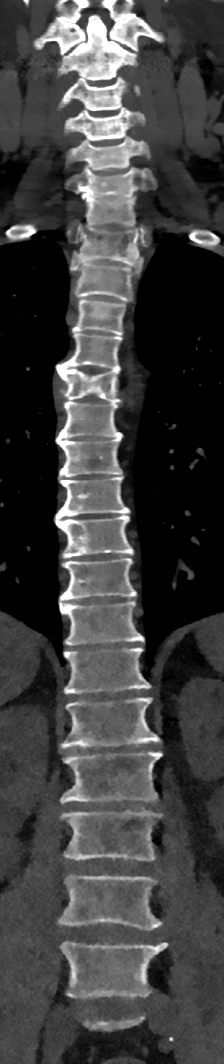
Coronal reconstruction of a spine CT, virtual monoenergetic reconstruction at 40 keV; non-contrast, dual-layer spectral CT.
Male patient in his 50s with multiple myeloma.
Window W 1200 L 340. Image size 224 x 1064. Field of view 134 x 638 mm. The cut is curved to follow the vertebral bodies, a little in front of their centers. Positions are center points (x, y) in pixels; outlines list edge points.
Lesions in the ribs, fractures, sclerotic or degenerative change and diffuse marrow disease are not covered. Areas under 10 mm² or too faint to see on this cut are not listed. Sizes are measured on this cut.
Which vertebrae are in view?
Vertebrae in view: C1 to L5.
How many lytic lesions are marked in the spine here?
Three osteolytic lesions.
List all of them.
- Osteolytic lesion, 9 mm, at center (89, 125).
- Osteolytic lesion, 9 mm, at center (75, 389).
- Osteolytic lesion, 10 mm, at center (92, 462).